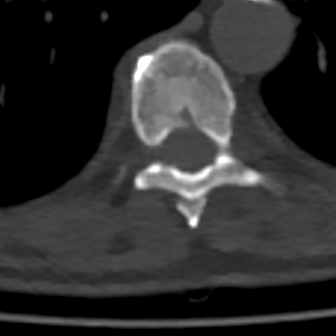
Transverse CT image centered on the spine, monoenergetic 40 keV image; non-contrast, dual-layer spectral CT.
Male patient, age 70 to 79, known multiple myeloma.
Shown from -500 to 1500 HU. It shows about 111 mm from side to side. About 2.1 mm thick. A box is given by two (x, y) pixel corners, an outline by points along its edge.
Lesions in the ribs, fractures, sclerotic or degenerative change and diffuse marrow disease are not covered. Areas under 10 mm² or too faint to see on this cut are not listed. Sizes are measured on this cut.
Region: thoracic spine.
Recorded lesions:
No lytic lesion is recorded on this cut.